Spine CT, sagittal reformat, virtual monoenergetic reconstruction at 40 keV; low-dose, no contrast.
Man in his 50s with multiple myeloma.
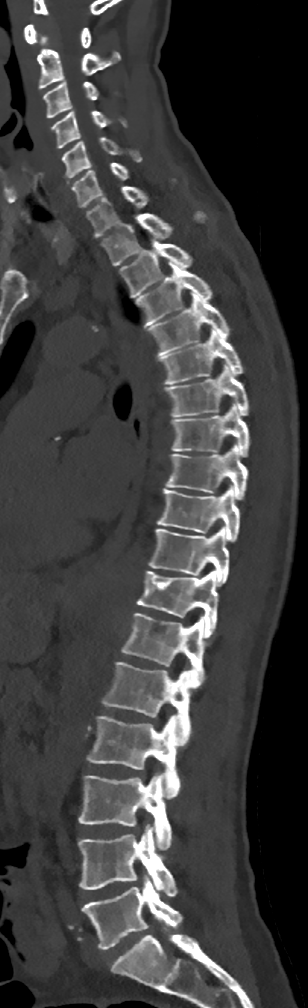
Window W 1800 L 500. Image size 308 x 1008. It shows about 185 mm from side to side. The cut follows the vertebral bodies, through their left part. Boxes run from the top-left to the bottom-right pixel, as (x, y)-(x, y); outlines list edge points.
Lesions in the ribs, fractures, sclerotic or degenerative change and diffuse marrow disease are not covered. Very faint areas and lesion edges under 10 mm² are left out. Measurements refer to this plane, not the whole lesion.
The image shows C1 to L5.
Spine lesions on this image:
Lytic lesion, 7 by 5 mm, at (85, 176)-(93, 187). Lytic lesion, 12 by 6 mm, at (116, 226)-(132, 240). Lytic lesion, 10 by 4 mm, at (128, 270)-(137, 285). 7 by 4 mm lytic lesion, at (167, 329)-(175, 338). Lytic lesion, 12 by 7 mm, at (182, 429)-(199, 444). Lytic lesion, 12 by 6 mm, at (178, 462)-(197, 472). 9 by 6 mm lytic lesion, at (151, 622)-(164, 631).
Total: seven lytic lesions.